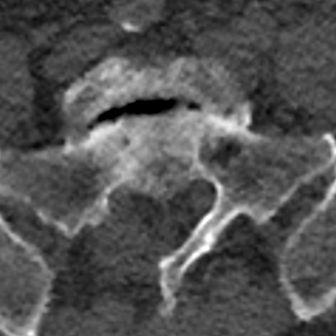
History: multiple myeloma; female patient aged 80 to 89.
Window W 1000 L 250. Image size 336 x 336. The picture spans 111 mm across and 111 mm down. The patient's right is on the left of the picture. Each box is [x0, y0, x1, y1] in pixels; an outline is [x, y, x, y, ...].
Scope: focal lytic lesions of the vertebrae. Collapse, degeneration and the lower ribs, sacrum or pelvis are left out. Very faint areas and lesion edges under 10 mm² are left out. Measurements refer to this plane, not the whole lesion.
Axial CT slice, enlarged on the vertebra, conventional image; low-dose technique without contrast.
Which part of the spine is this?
Lumbar spine.
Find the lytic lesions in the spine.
No lytic lesion is recorded on this cut.